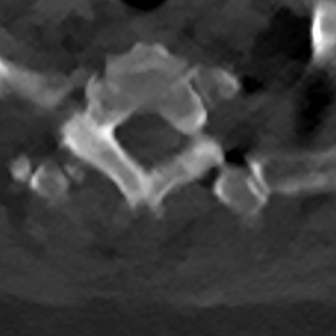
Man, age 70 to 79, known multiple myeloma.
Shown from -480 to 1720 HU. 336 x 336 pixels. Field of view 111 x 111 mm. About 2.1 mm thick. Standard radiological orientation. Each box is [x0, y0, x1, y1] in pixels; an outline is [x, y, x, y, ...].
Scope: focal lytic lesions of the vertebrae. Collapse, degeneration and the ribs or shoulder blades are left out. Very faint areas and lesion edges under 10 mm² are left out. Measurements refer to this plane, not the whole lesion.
Axial CT of the spine, zoomed in, 40 keV virtual monoenergetic image; low-dose technique without contrast.
Cervical and thoracic spine.
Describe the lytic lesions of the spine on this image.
No lytic lesion was outlined on this cut.